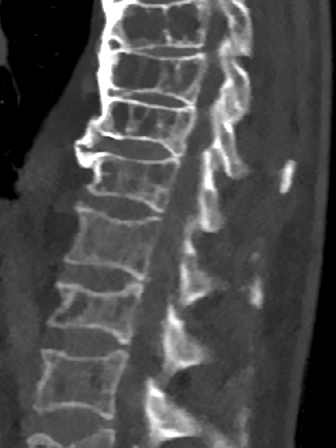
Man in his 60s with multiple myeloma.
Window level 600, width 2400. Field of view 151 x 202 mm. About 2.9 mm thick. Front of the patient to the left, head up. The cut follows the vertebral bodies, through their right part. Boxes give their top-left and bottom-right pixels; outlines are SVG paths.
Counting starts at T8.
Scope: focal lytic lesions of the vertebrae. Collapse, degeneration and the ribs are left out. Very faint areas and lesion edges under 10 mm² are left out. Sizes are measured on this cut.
Sagittal reconstruction of a spine CT, monoenergetic 40 keV image; low-dose, no contrast.
Levels shown: T8 to L3.
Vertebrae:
T8: x1=100 y1=0 x2=253 y2=53; T9: x1=98 y1=38 x2=249 y2=118; T10: x1=79 y1=90 x2=292 y2=192; T11: x1=75 y1=144 x2=222 y2=230; T12: x1=65 y1=205 x2=262 y2=305; L1: x1=48 y1=282 x2=203 y2=372; L2: x1=33 y1=349 x2=231 y2=447; L3: x1=26 y1=429 x2=114 y2=447
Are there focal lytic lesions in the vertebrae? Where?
[{"label": "osteolytic lesion", "size": "34 x 16 mm", "location": "outline M185 4H192L197 11L199 26L194 39L185 34L181 39H177L166 28L160 31L157 39H131L124 30V18L134 13L133 8H144L146 13L153 8H159L166 17L171 7L179 8Z"},
{"label": "osteolytic lesion", "size": "27 x 15 mm", "location": "seen as 2 separate areas, of which the first was measured, outline M122 54L136 55L143 60H157L161 64L169 63L173 66V71L170 73L165 68L158 82L152 87L132 88L119 85L116 83L115 69L120 63Z and outline M190 62L197 65V70L193 74L190 84L184 89L174 90L172 85H177L182 81L185 66Z"},
{"label": "osteolytic lesion", "size": "14 x 10 mm", "location": "seen as 3 separate areas, of which the first was measured, outline M137 107L143 108L144 111L142 114L144 117H147L153 110L155 112L153 131L147 135H140L138 131L143 120L133 118V110Z, outline M118 103L127 105V124L123 129L125 133L119 132L115 127L113 109Z and x1=165 y1=115 x2=173 y2=124"},
{"label": "osteolytic lesion", "size": "14 x 8 mm", "location": "seen as 3 separate areas, of which the first was measured, outline M106 161H113L118 169L116 173V183L111 191L107 190L105 186L98 185L102 182L104 175L102 165Z, outline M152 165H161L163 168L170 166L167 177L162 179L159 183H154L148 178V171Z and x1=128 y1=165 x2=142 y2=189"},
{"label": "osteolytic lesion", "size": "5 x 3 mm", "location": "x1=135 y1=261 x2=142 y2=270"},
{"label": "osteolytic lesion", "size": "8 x 6 mm", "location": "x1=138 y1=224 x2=154 y2=238"},
{"label": "osteolytic lesion", "size": "17 x 8 mm", "location": "outline M77 293H82L86 296V307L75 317L68 316L64 321H58L57 317L66 312L74 303Z"},
{"label": "osteolytic lesion", "size": "12 x 6 mm", "location": "x1=115 y1=295 x2=134 y2=316"},
{"label": "osteolytic lesion", "size": "13 x 6 mm", "location": "x1=54 y1=372 x2=66 y2=401"},
{"label": "osteolytic lesion", "size": "11 x 6 mm", "location": "x1=89 y1=365 x2=101 y2=388"},
{"label": "osteolytic lesion", "size": "partly visible", "location": "x1=100 y1=440 x2=108 y2=447"}]